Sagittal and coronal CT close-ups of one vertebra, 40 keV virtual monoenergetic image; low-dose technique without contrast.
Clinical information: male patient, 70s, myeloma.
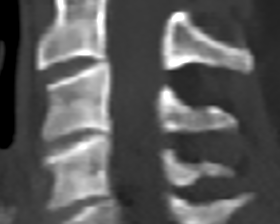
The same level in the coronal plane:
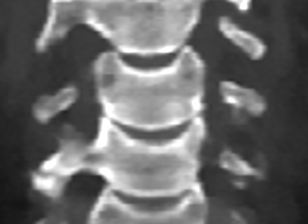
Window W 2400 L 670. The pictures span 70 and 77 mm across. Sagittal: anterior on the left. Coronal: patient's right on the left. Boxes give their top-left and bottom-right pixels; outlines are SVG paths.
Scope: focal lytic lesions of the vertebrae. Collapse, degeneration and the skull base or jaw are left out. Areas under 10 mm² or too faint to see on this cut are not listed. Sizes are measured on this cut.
The pictures show the cervical spine.
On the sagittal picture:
No lytic lesion was outlined on this cut.
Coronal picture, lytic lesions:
No lytic lesion was outlined on this cut.